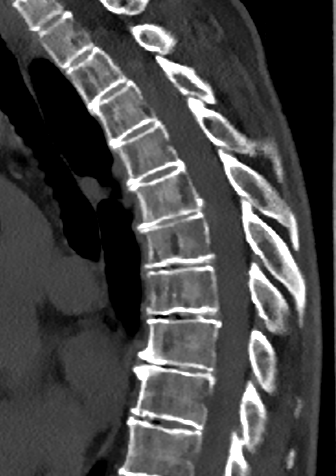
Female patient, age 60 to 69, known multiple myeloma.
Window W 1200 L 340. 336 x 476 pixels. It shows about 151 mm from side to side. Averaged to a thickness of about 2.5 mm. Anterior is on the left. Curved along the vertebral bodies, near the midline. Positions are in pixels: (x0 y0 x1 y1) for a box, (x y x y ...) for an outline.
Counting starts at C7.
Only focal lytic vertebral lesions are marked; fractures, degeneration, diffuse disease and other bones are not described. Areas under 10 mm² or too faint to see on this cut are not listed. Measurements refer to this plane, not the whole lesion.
Sagittal reconstruction of a spine CT, monoenergetic 40 keV image; low-dose technique without contrast.
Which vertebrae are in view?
Vertebrae in view: C7 to T10.
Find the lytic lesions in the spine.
7 x 5 mm lytic lesion, at (84 83 96 98).
15 x 4 mm lytic lesion, at (175 75 203 93).
13 x 4 mm lytic lesion, at (128 146 138 174).
12 x 4 mm lytic lesion, at (180 175 191 202).
9 x 4 mm lytic lesion, at (171 234 179 254).
10 x 6 mm lytic lesion, at (168 282 180 302).
8 x 4 mm lytic lesion, at (163 337 172 351).